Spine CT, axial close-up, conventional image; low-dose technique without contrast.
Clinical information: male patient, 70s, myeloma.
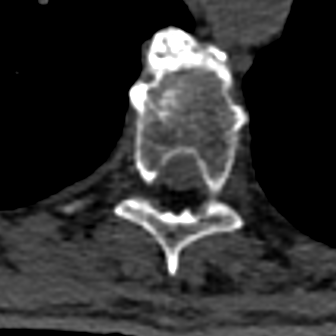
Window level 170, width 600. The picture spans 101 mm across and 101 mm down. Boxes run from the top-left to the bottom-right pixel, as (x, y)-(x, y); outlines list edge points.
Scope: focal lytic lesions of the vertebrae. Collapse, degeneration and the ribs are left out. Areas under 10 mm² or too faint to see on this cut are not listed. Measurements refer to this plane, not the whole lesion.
Region: thoracic spine.
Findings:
No lytic lesion was outlined on this cut.